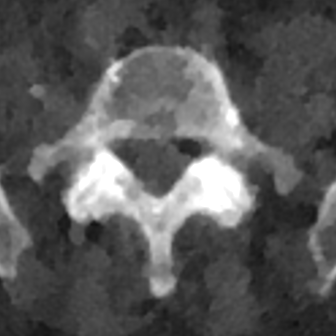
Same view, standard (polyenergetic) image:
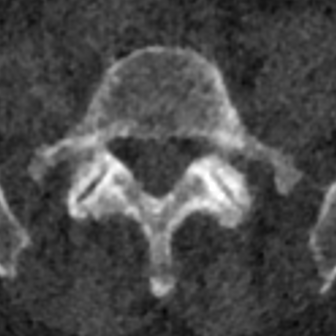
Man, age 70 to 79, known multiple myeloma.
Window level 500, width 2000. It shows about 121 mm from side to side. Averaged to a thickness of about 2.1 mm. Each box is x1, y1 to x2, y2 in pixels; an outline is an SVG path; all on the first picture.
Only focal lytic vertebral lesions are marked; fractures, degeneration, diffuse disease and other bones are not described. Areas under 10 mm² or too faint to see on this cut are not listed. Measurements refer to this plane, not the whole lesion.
Top picture: axial CT of the spine, zoomed in, 40 keV virtual monoenergetic image; non-contrast, dual-layer spectral CT.
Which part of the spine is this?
Lumbar spine.
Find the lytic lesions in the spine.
No lytic lesion is recorded on this cut.